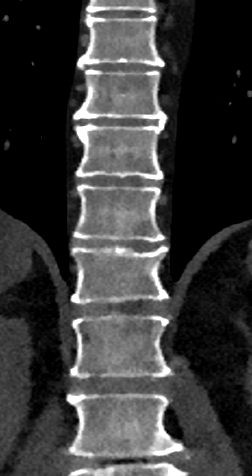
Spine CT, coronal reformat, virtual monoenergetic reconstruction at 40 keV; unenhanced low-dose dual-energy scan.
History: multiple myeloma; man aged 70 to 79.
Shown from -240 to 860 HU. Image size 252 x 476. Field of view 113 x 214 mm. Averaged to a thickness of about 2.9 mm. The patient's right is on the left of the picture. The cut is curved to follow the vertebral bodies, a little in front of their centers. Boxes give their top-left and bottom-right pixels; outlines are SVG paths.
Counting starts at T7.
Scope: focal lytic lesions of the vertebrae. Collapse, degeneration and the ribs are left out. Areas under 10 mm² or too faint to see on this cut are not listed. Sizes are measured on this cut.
The image shows T7 to L3.
Recorded lesions:
No lytic lesion is recorded on this cut.